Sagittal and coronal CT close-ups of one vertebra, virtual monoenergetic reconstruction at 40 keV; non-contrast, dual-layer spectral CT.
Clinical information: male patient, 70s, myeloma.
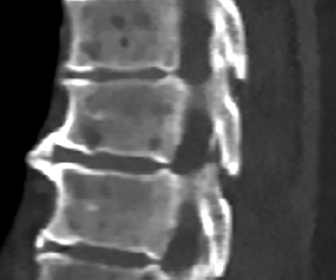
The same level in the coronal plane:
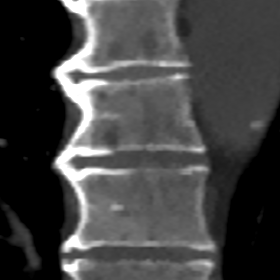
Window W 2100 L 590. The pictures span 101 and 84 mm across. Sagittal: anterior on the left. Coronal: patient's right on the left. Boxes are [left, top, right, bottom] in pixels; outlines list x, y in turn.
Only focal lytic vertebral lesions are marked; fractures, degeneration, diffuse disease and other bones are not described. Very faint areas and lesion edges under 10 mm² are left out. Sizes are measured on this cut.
The pictures show the thoracic spine.
The pictures are centered on T8. Also in view: T7, T9 and T10.
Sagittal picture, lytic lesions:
Focal osteolytic lesion, 0.7 x 0.5 cm, at [79, 41, 101, 59]. 0.4 x 0.3 cm focal osteolytic lesion, at [112, 17, 124, 27]. 0.6 x 0.5 cm focal osteolytic lesion, at [86, 127, 101, 144].
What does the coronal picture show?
0.6 x 0.5 cm focal osteolytic lesion, at [107, 43, 123, 60]. 0.7 x 0.4 cm focal osteolytic lesion, at [140, 31, 155, 53]. Focal osteolytic lesion, 0.5 x 0.4 cm, at [102, 128, 118, 145].
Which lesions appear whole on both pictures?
Sagittal [79, 41, 101, 59] matches coronal [107, 43, 123, 60]; AP 7 mm, transverse 5 mm, craniocaudal 6 mm.
Sagittal [86, 127, 101, 144] matches coronal [102, 128, 118, 145]; AP 5 mm, transverse 5 mm, craniocaudal 5 mm.